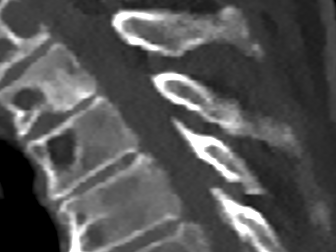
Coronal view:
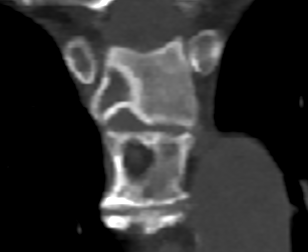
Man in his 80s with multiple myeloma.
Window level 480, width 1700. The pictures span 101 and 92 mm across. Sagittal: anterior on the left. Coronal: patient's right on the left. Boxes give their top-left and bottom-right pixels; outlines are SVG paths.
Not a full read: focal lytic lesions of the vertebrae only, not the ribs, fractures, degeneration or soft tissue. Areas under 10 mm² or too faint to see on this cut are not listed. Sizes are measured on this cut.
Sagittal and coronal CT close-ups of one vertebra, 40 keV virtual monoenergetic image; low-dose, no contrast.
The pictures show the thoracic spine.
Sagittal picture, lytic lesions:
[{"label": "focal osteolytic lesion", "size": "partly visible", "location": "x1=0 y1=38 x2=13 y2=60"},
{"label": "focal osteolytic lesion", "size": "partly visible", "location": "x1=1 y1=0 x2=39 y2=37"},
{"label": "focal osteolytic lesion", "size": "9 mm", "location": "x1=14 y1=88 x2=43 y2=109"},
{"label": "focal osteolytic lesion", "size": "12 mm", "location": "x1=47 y1=131 x2=75 y2=169"},
{"label": "focal osteolytic lesion", "size": "6 mm", "location": "x1=86 y1=225 x2=101 y2=245"}]
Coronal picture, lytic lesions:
[{"label": "focal osteolytic lesion", "size": "13 mm", "location": "x1=98 y1=70 x2=128 y2=111"},
{"label": "focal osteolytic lesion", "size": "12 mm", "location": "x1=124 y1=140 x2=155 y2=179"}]
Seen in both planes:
Sagittal x1=47 y1=131 x2=75 y2=169 matches coronal x1=124 y1=140 x2=155 y2=179; AP 8 mm, transverse 9 mm, craniocaudal 12 mm.